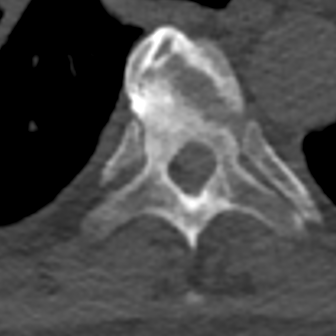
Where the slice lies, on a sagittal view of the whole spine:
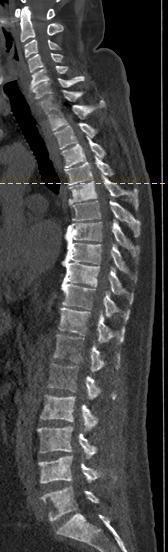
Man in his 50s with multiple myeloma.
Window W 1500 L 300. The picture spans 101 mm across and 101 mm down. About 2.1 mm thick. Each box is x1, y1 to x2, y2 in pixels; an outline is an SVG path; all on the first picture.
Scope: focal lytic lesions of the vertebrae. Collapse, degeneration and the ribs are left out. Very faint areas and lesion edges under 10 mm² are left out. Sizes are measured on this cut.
Top picture: axial CT slice, enlarged on the vertebra, conventional reconstruction; low-dose technique without contrast.
Levels in the slice: T4 and T5.
Vertebra: x1=86 y1=80 x2=303 y2=247.
Lesions:
No lytic lesion was outlined on this cut.